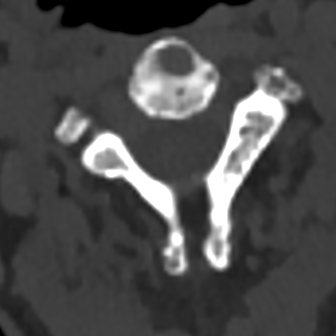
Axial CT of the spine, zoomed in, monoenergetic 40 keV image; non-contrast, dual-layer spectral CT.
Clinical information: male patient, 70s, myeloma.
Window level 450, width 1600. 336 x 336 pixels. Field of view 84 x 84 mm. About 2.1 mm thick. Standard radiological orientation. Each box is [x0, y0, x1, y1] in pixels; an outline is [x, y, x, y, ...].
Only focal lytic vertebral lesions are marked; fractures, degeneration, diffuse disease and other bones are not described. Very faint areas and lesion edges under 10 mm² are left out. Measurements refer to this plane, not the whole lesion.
This is C2.
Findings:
[{"label": "lytic lesion", "size": "9 x 7 mm", "location": "outline [166, 48, 186, 49, 190, 53, 191, 67, 186, 74, 175, 75, 161, 66, 160, 53]"}]